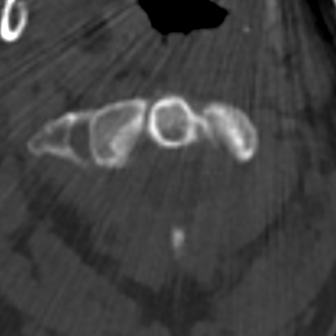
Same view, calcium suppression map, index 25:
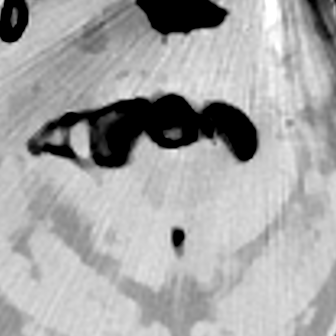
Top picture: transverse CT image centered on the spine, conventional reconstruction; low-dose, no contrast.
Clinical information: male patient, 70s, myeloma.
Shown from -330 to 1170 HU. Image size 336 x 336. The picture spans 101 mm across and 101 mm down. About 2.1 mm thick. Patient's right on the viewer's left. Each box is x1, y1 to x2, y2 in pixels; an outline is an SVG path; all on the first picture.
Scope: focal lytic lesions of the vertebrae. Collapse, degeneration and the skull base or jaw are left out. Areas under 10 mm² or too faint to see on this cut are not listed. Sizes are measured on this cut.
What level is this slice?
Levels in the slice: C1 and C2.
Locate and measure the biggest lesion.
No focal lytic lesion is marked on this image.